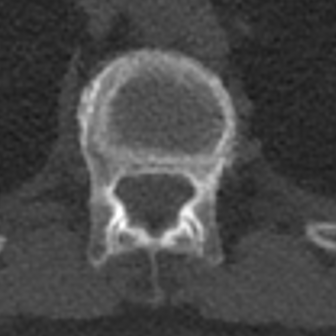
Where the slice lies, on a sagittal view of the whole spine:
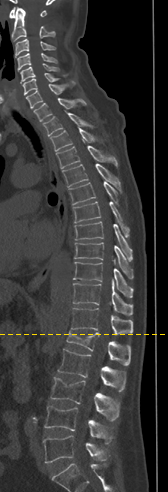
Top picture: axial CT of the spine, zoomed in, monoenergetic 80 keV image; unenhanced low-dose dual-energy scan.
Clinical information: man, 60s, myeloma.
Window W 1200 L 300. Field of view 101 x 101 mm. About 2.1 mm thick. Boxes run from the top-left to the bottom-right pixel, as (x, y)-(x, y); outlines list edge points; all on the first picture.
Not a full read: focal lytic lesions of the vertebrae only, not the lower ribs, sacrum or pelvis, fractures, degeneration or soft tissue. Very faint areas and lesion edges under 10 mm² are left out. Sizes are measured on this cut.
Levels in the slice: T12 and L1.
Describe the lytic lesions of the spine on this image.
No focal lytic lesion is marked on this image.